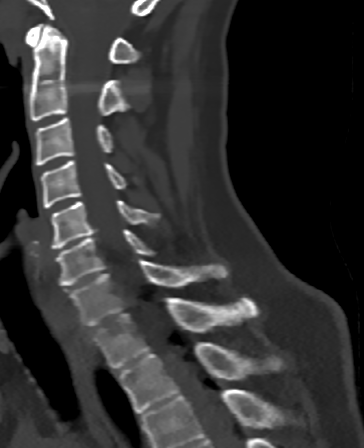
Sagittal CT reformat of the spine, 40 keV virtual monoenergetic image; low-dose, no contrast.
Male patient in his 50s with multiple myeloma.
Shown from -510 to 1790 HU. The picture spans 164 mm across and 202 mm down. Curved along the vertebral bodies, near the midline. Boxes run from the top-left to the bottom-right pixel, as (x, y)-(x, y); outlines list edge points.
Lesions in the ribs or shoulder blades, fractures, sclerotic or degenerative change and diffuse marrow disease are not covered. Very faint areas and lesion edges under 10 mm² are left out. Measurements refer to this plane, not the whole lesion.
Vertebrae in view: C1 to T4.
Recorded lesions:
[{"label": "focal osteolytic lesion", "size": "0.9 x 0.4 cm", "location": "(39, 71)-(58, 80)"},
{"label": "focal osteolytic lesion", "size": "0.4 x 0.3 cm", "location": "(83, 250)-(92, 256)"},
{"label": "focal osteolytic lesion", "size": "1.0 x 0.7 cm", "location": "(102, 317)-(121, 335)"}]